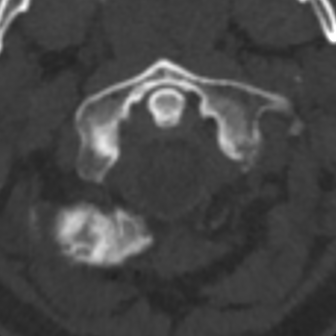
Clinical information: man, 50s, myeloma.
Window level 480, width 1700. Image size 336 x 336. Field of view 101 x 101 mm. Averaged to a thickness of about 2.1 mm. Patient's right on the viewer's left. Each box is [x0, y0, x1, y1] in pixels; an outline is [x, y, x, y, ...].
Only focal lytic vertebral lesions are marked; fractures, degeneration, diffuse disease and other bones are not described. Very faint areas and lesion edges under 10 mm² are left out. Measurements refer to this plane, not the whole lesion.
Spine CT, axial close-up, standard (polyenergetic) image; unenhanced low-dose dual-energy scan.
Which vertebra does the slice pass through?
The slice cuts parts of C1 and C2.
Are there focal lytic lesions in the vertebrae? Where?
No focal lytic lesion is marked on this image.